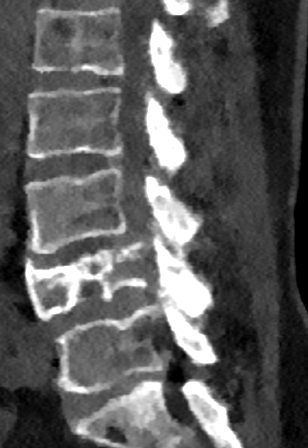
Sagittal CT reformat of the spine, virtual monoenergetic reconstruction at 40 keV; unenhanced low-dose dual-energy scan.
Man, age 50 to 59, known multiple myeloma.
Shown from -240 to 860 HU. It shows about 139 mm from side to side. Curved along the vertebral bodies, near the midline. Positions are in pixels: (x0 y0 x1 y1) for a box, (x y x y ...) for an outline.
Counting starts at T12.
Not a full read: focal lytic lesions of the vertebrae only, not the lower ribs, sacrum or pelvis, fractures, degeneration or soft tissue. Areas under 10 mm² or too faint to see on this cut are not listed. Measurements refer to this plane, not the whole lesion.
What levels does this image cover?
The image shows T12 to L5.
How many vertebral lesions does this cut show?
Four osteolytic lesions.
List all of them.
- Osteolytic lesion, 1.2 x 0.8 cm, at (52 19 74 43).
- Osteolytic lesion, 1.1 x 0.8 cm, at (43 289 66 308).
- Osteolytic lesion, 1.6 x 0.9 cm, at (106 260 139 282).
- Osteolytic lesion, 1.0 x 0.7 cm, seen as 2 separate areas, of which the first was measured, (134 323 150 341) and (134 347 151 362).